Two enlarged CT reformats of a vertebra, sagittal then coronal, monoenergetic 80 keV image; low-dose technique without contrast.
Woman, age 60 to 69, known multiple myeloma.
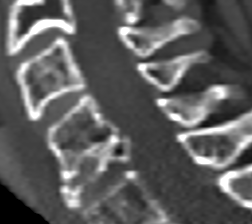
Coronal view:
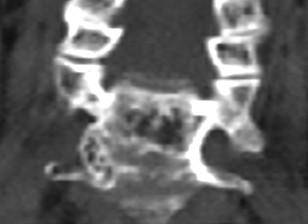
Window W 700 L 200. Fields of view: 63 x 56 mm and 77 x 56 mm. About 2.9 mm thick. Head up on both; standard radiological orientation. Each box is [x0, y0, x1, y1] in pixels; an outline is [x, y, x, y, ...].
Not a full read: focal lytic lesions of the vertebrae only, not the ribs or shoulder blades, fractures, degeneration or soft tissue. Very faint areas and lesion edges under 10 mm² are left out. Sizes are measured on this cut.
The pictures show the cervical and thoracic spine.
The pictures are centered on C5. Neighbors in view: C3, C4, C6, C7 and T1.
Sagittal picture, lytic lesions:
Focal osteolytic lesion, partly visible, outline [44, 0, 59, 0, 62, 16, 41, 17, 25, 32, 19, 33, 17, 30, 25, 7, 39, 5]. Focal osteolytic lesion, partly visible, outline [129, 183, 141, 189, 145, 206, 153, 215, 142, 223, 107, 223, 103, 206, 107, 206, 120, 221, 126, 219, 127, 196, 123, 190].
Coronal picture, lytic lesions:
Focal osteolytic lesion, 0.9 x 0.7 cm, seen as 2 separate areas, of which the first was measured, outline [163, 117, 181, 120, 179, 148, 168, 144, 163, 146, 155, 140] and [136, 110, 155, 133].